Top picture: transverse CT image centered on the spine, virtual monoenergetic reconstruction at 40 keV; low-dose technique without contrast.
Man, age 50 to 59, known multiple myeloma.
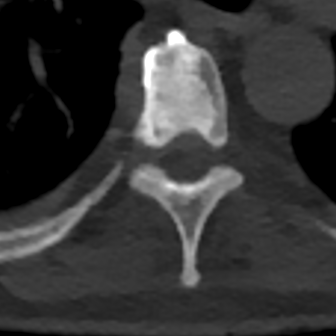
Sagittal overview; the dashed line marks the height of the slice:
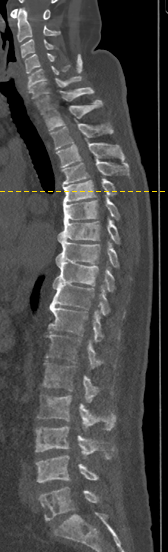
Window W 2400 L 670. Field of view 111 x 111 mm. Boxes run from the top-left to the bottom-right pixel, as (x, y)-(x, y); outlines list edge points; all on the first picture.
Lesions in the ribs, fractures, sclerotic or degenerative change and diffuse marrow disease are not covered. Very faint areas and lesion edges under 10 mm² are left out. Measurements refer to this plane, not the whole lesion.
Level: T5.
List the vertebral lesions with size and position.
Focal osteolytic lesion, 13 x 4 mm, at (201, 57)-(214, 94).
Summary: one focal osteolytic lesion.